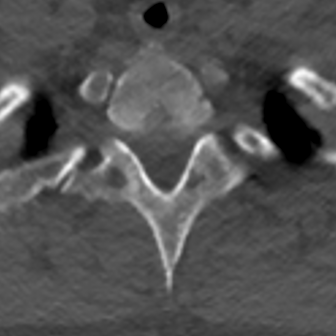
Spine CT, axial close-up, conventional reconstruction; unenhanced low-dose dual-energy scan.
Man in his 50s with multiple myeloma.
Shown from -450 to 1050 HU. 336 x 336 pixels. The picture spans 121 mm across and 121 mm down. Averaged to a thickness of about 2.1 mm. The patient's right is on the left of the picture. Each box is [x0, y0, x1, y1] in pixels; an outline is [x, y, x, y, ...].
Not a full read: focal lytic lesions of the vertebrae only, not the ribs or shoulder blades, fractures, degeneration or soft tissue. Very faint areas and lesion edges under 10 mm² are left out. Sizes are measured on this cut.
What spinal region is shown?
The slice lies in the thoracic spine.
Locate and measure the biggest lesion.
Osteolytic lesion, 7 x 6 mm, at [107, 169, 122, 187].